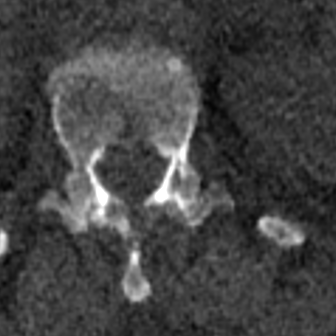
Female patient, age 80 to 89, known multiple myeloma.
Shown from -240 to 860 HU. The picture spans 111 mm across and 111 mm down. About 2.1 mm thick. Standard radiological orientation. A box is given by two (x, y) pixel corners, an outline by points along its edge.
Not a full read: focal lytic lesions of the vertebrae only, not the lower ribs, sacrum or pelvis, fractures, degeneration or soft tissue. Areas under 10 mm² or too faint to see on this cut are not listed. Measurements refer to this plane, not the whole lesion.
Transverse CT image centered on the spine, standard (polyenergetic) image; unenhanced low-dose dual-energy scan.
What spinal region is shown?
The slice lies in the thoracic and lumbar spine.
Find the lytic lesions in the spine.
No lytic lesion is recorded on this cut.